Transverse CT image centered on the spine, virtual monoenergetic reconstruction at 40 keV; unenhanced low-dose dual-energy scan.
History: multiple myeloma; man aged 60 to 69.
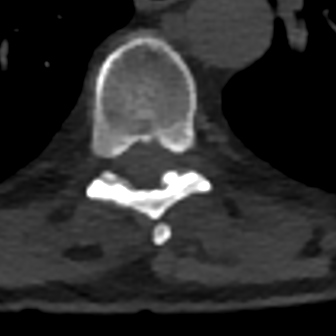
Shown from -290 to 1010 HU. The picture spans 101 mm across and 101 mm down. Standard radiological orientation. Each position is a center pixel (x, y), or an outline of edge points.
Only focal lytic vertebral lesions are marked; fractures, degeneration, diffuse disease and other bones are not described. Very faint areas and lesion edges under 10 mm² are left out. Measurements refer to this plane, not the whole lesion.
The slice lies in the thoracic spine.
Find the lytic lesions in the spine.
Osteolytic lesion, 5 by 3 mm, at center (153, 55).
Total: one osteolytic lesion.